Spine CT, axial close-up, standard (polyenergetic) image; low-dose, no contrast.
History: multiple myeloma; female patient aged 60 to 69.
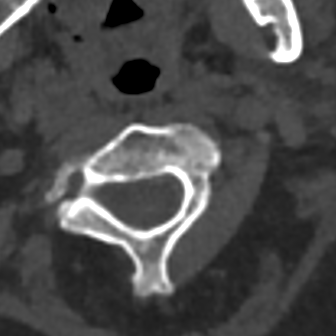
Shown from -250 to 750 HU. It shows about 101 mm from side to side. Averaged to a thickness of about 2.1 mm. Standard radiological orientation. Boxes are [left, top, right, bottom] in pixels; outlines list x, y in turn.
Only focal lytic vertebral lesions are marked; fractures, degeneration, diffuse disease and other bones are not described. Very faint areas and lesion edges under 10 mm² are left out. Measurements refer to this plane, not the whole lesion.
The slice passes through C2.
The vertebra's cross-section is at [45, 123, 220, 295].
Lesions:
10 by 5 mm lytic lesion, in 2 parts (size of the first), [123, 133, 155, 149] and [159, 137, 177, 152].
Summary: one lytic lesion.